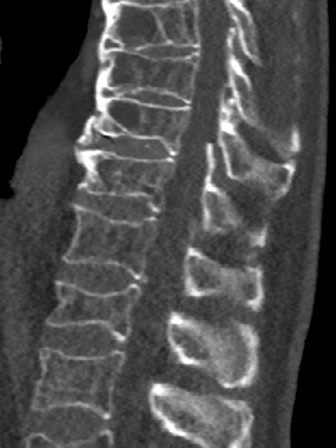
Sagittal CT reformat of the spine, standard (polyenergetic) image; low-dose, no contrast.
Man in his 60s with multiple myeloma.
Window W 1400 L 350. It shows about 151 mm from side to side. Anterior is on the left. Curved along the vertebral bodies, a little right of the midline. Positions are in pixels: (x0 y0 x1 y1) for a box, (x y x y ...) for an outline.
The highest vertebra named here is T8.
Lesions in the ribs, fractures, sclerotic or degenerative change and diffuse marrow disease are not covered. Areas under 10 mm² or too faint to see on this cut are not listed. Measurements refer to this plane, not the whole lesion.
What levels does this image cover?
Levels shown: T8 to L3.
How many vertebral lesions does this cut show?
Ten lytic lesions.
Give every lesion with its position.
Lytic lesion, 19 x 16 mm, seen as 3 separate areas, of which the first was measured, (119 7 156 42), (164 10 178 35) and (185 11 193 35).
Lytic lesion, 29 x 15 mm, seen as 2 separate areas, of which the first was measured, (111 53 174 86) and (175 67 190 90).
Lytic lesion, 22 x 12 mm, seen as 2 separate areas, of which the first was measured, outline (116 102 135 104 140 109 140 115 138 117 138 123 140 125 149 124 152 121 150 111 156 110 154 122 149 127 149 133 144 134 138 129 131 129 118 122 109 112 109 109) and (160 112 171 134).
Lytic lesion, 14 x 8 mm, seen as 2 separate areas, of which the first was measured, (98 160 116 190) and (126 164 140 182).
Lytic lesion, 15 x 10 mm, at (74 227 96 256).
Lytic lesion, 13 x 10 mm, at (66 293 88 320).
Lytic lesion, 6 x 5 mm, at (114 296 125 307).
Lytic lesion, 16 x 6 mm, at (96 372 110 407).
Lytic lesion, partly visible, at (31 438 44 447).
Lytic lesion, partly visible, at (96 436 108 447).